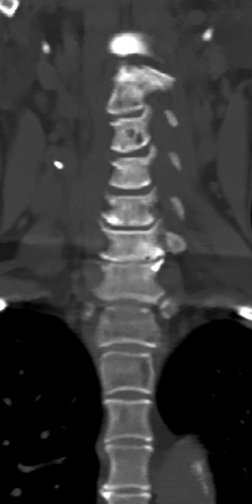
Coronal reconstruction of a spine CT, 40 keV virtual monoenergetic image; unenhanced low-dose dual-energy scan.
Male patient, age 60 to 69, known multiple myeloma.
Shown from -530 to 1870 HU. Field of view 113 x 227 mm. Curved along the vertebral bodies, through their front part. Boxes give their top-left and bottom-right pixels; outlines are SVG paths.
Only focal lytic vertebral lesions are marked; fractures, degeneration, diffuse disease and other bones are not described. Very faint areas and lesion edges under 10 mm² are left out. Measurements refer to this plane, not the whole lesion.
Vertebrae in view: C1 to T5.
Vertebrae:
C1: x1=110 y1=34 x2=146 y2=55; C2: x1=107 y1=67 x2=172 y2=114; C3: x1=110 y1=107 x2=177 y2=152; C4: x1=109 y1=158 x2=150 y2=188; C5: x1=104 y1=196 x2=183 y2=225; C6: x1=100 y1=225 x2=185 y2=261; C7: x1=97 y1=260 x2=163 y2=302; T1: x1=95 y1=306 x2=159 y2=345; T2: x1=99 y1=351 x2=153 y2=393; T3: x1=104 y1=399 x2=152 y2=440; T4: x1=104 y1=445 x2=151 y2=488; T5: x1=103 y1=492 x2=150 y2=503
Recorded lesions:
11 mm lytic lesion, at x1=139 y1=359 x2=148 y2=383.
Summary: one lytic lesion.